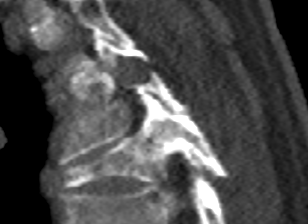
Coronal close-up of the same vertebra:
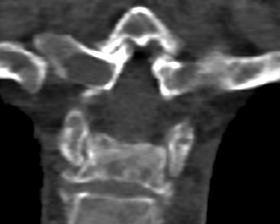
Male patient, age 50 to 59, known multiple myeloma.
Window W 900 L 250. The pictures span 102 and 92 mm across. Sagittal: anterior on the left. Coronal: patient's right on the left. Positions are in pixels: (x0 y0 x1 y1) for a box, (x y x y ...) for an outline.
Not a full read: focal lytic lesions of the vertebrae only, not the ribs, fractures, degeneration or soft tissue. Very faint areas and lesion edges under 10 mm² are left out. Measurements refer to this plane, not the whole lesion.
Sagittal and coronal CT close-ups of one vertebra, standard (polyenergetic) image; unenhanced low-dose dual-energy scan.
The pictures show the thoracic spine.
The pictures are centered on T5. Neighbors in view: T3, T4, T6 and T7.
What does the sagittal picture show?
- Lytic lesion, 12 x 8 mm, at (117 58 150 82).
- Lytic lesion, 5 x 4 mm, at (76 203 88 215).
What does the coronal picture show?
Lytic lesion, 15 x 9 mm, at (66 55 109 83).
Lytic lesion, 5 x 3 mm, at (107 164 121 174).
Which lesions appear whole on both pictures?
Sagittal (117 58 150 82) matches coronal (66 55 109 83).